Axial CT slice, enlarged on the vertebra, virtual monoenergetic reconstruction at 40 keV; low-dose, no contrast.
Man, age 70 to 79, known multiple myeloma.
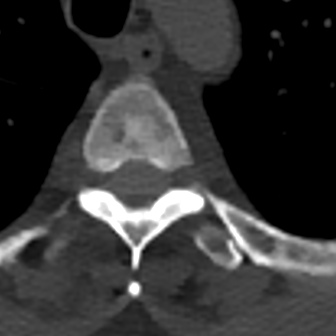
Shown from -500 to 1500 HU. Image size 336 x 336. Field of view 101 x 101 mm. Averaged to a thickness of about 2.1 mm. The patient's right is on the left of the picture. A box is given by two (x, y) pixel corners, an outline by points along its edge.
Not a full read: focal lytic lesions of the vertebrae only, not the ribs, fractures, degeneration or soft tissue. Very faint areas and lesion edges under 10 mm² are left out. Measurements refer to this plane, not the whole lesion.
The slice lies in the thoracic spine.
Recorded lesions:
No lytic lesion is recorded on this cut.